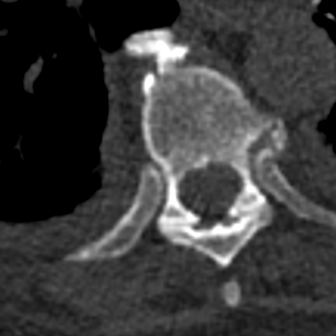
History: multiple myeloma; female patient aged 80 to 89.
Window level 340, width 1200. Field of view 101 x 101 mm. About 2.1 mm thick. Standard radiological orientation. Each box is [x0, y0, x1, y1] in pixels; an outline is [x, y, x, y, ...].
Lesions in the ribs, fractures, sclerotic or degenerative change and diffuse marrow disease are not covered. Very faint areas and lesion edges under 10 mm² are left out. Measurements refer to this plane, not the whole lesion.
Spine CT, axial close-up, standard (polyenergetic) image; non-contrast, dual-layer spectral CT.
Region: thoracic spine.
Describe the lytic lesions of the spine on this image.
No lytic lesion was outlined on this cut.